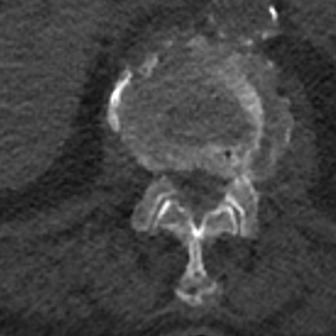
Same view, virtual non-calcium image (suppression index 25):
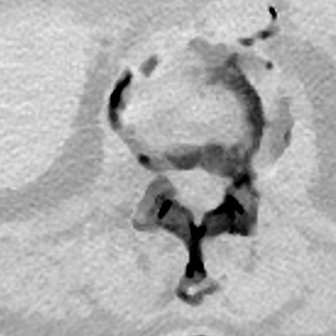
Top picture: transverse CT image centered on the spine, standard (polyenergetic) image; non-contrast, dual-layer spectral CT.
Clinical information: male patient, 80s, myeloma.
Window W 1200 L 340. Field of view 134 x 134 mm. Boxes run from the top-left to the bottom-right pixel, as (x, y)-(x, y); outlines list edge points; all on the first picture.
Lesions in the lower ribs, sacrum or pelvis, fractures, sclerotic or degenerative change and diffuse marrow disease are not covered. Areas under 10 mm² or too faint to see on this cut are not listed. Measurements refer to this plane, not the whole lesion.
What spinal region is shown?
Region: lumbar spine.
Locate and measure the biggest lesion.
No lytic lesion is recorded on this cut.